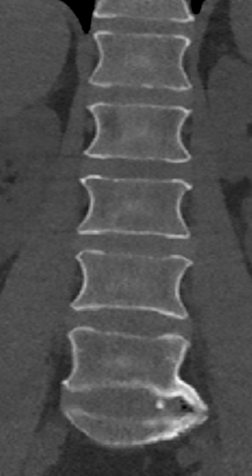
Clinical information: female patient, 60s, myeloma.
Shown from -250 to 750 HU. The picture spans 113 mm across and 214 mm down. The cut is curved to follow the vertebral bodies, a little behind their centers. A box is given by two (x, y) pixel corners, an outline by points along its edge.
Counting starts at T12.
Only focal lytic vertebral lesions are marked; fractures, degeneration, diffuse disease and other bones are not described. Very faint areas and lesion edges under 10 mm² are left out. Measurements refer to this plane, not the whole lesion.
Coronal CT reformat of the spine, virtual monoenergetic reconstruction at 120 keV; low-dose, no contrast.
Vertebrae in view: T12 to L5.
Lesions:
Focal lytic lesion, 0.8 x 0.4 cm, at (167, 41)-(176, 58).
Total: one focal lytic lesion.